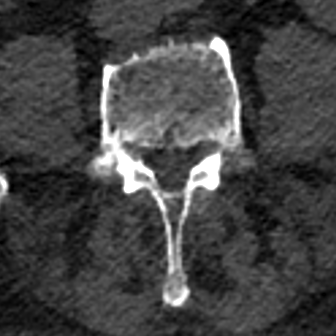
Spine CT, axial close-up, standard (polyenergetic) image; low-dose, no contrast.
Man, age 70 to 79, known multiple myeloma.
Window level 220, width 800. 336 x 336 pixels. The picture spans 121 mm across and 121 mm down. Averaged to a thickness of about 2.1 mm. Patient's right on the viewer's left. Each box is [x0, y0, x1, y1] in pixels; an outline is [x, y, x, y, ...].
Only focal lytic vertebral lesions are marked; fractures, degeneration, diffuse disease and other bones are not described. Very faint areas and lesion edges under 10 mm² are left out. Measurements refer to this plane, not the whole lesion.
Lumbar spine.
The slice passes through L4.
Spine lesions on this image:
- Osteolytic lesion, 0.6 x 0.5 cm, at [120, 68, 135, 83].
- Osteolytic lesion, 0.5 x 0.3 cm, at [163, 128, 173, 142].